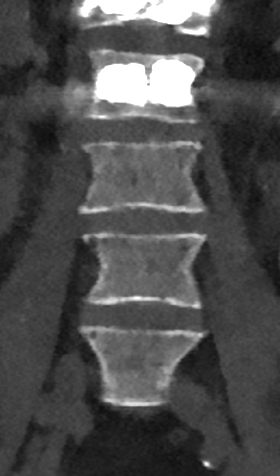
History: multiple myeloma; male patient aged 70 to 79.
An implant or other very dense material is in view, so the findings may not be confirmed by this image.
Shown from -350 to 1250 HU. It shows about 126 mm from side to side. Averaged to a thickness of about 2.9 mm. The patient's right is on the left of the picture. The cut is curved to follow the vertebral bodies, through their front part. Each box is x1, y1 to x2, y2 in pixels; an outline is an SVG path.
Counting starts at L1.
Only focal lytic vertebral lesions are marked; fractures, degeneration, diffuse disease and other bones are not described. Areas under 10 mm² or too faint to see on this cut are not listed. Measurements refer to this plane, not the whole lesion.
Coronal reconstruction of a spine CT, virtual monoenergetic reconstruction at 40 keV; unenhanced low-dose dual-energy scan.
The image shows L1 to L5.
Levels:
L1: x1=79 y1=0 x2=215 y2=34
L2: x1=84 y1=50 x2=202 y2=122
L3: x1=79 y1=141 x2=204 y2=212
L4: x1=84 y1=233 x2=205 y2=307
L5: x1=80 y1=327 x2=202 y2=405
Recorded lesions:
No lytic lesion is recorded on this cut.